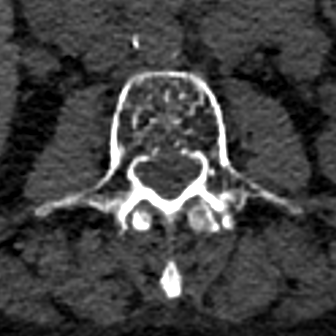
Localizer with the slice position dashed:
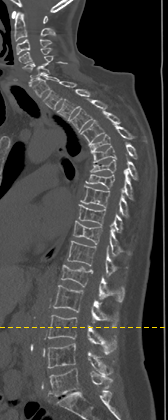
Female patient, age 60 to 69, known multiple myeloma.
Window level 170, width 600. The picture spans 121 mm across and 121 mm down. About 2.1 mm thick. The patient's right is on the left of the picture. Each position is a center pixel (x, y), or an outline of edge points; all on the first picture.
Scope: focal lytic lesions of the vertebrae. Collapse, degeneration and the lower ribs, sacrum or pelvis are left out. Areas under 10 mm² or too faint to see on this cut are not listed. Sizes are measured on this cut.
First image: spine CT, axial close-up, conventional reconstruction; low-dose technique without contrast.
Levels in the slice: L2 and L3.
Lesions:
Focal lytic lesion, 20 by 12 mm, seen as 6 separate areas, of which the first was measured, center (199, 125), outline (154, 80) (159, 83) (169, 83) (178, 94) (172, 98) (171, 90) (168, 87) (166, 88) (159, 95) (165, 105) (164, 111) (155, 117) (151, 117) (147, 125) (136, 128) (139, 116) (145, 110) (152, 108) (152, 98) (157, 92), outline (138, 145) (145, 149) (134, 155) (127, 165) (124, 171) (126, 185) (118, 190) (107, 190) (106, 187) (122, 165) (122, 160) (128, 151), center (125, 127), center (139, 96) and center (188, 91).
In all, one focal lytic lesion on this image.